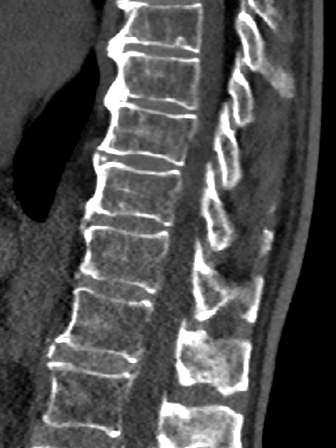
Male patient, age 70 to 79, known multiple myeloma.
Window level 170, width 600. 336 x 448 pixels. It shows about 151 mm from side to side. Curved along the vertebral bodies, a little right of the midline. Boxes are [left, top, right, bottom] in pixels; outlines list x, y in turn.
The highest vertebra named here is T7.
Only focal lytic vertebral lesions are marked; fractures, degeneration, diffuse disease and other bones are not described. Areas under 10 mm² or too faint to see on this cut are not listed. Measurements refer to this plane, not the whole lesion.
Spine CT, sagittal reformat, conventional image; non-contrast, dual-layer spectral CT.
Vertebrae in view: T7 to L2.
Vertebrae:
T7: [122, 0, 279, 26]
T8: [110, 1, 293, 94]
T9: [106, 47, 253, 125]
T10: [100, 101, 241, 188]
T11: [85, 158, 272, 249]
T12: [80, 226, 262, 321]
L1: [51, 288, 249, 395]
L2: [43, 361, 241, 447]
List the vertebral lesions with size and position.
| Label | Size on this cut | Position |
|---|---|---|
| lytic lesion | 1.3 x 0.7 cm | [148, 12, 165, 39] |
| lytic lesion | 1.0 x 0.8 cm | seen as 2 separate areas, of which the first was measured, [120, 108, 138, 128] and [117, 134, 131, 144] |
| lytic lesion | 0.9 x 0.7 cm | [91, 235, 109, 254] |